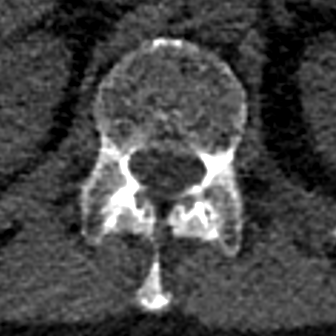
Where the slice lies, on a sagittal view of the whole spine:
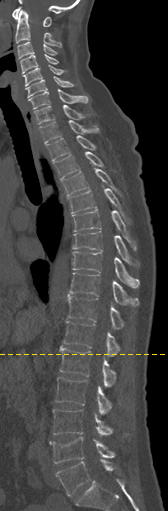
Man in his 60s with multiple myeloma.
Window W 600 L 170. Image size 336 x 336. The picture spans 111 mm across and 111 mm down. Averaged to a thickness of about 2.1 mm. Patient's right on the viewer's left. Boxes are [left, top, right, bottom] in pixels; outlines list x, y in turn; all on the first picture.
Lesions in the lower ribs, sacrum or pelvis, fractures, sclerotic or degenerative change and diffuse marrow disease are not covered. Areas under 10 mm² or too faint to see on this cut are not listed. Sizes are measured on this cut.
First image: transverse CT image centered on the spine, conventional reconstruction; unenhanced low-dose dual-energy scan.
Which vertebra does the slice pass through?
The slice cuts parts of T12 and L1.
The vertebra's cross-section is at [79, 37, 246, 253].
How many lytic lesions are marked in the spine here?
Two osteolytic lesions.
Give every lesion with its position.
- 7 x 2 mm osteolytic lesion, at [116, 111, 135, 119].
- 7 x 5 mm osteolytic lesion, in 2 parts (size of the first), [199, 68, 218, 82] and [180, 60, 195, 75].